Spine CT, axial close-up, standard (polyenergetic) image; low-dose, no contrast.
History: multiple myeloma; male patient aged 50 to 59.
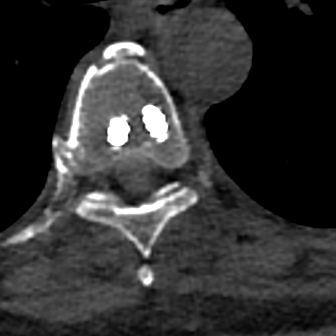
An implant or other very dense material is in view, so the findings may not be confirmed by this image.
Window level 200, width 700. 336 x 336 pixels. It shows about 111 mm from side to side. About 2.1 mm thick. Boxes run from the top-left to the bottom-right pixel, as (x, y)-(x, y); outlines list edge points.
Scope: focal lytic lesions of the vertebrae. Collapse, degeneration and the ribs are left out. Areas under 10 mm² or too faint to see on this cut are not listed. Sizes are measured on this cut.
Thoracic spine.
Recorded lesions:
No lytic lesion was outlined on this cut.